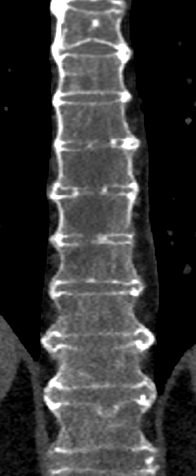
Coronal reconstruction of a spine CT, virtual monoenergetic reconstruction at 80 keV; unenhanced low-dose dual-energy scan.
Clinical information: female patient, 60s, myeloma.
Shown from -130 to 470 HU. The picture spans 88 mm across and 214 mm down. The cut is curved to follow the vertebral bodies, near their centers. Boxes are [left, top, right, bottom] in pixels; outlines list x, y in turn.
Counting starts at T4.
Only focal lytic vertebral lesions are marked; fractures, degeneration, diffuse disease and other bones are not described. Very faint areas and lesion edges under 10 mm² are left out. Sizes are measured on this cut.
Vertebrae in view: T4 to L1.
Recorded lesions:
- Lytic lesion, 11 x 9 mm, seen as 2 separate areas, of which the first was measured, [92, 19, 116, 41] and [80, 18, 88, 36].
- Lytic lesion, 7 x 5 mm, seen as 2 separate areas, of which the first was measured, [80, 76, 91, 89] and [65, 78, 70, 88].
- Lytic lesion, 25 x 17 mm, seen as 2 separate areas, of which the first was measured, outline [103, 149, 111, 149, 116, 154, 112, 158, 112, 167, 108, 170, 106, 182, 97, 187, 87, 184, 80, 186, 66, 175, 65, 164, 74, 155, 84, 151] and outline [84, 195, 95, 195, 100, 201, 106, 221, 106, 228, 103, 232, 84, 234, 77, 232, 67, 223, 65, 211].
- Lytic lesion, 20 x 12 mm, at [65, 244, 108, 273].
- Lytic lesion, 10 x 8 mm, at [59, 295, 77, 314].